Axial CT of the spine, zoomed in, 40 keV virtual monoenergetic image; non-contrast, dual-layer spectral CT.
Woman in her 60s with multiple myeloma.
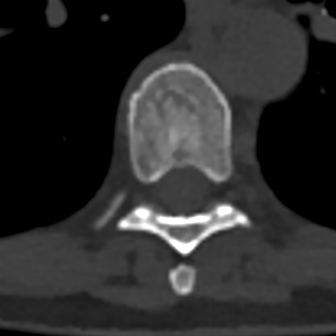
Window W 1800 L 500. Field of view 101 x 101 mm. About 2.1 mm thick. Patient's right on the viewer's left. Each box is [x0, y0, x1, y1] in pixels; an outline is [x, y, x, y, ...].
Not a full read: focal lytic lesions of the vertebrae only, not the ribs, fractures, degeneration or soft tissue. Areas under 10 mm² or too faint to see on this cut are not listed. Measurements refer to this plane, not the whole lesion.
Thoracic spine.
Vertebra: [120, 64, 246, 252].
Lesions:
- 11 by 4 mm osteolytic lesion, at [163, 90, 194, 112].